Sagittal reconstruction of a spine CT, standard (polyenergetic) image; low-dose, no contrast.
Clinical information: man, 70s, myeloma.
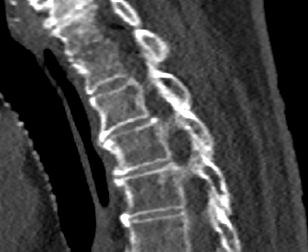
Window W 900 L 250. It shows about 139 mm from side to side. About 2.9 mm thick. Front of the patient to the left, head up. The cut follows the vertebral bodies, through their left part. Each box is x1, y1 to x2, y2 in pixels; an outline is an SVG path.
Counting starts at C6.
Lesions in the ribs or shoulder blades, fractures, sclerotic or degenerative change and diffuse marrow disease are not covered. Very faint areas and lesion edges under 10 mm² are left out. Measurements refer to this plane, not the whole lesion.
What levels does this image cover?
Levels shown: C6 to T5.
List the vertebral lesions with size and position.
6 mm focal osteolytic lesion, at x1=86 y1=54 x2=96 y2=64.
6 mm focal osteolytic lesion, at x1=125 y1=86 x2=136 y2=93.